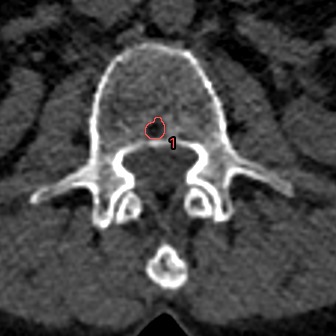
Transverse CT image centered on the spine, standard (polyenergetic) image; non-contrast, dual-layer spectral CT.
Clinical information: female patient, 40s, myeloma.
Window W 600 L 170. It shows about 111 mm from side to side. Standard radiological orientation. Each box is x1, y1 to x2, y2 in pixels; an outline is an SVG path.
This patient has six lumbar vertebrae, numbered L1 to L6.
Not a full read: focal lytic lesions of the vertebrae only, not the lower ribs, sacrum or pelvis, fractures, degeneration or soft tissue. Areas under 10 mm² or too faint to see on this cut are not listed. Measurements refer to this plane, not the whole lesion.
Lumbar spine.
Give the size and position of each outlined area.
1. 7 mm focal lytic lesion, at x1=146 y1=118 x2=163 y2=137.